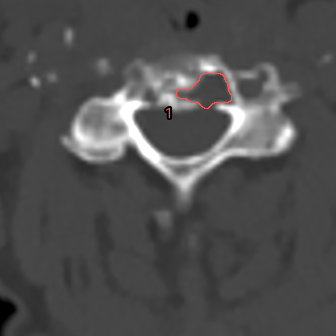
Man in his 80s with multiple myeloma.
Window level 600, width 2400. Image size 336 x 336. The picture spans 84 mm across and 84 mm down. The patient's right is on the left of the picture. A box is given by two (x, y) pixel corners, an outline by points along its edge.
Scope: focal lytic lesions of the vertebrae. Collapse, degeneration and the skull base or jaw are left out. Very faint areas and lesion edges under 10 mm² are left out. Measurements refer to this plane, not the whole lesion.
Transverse CT image centered on the spine, virtual monoenergetic reconstruction at 40 keV; low-dose, no contrast.
Region: cervical spine.
The slice cuts parts of C3 and C4.
C4 lies at (71, 59)-(296, 191).
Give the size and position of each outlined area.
1. 13 x 8 mm focal lytic lesion, outline (204, 74) (221, 75) (230, 99) (214, 101) (205, 107) (198, 101) (177, 95) (179, 90) (191, 89).